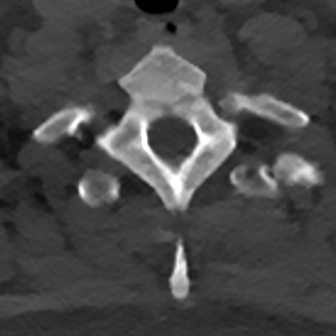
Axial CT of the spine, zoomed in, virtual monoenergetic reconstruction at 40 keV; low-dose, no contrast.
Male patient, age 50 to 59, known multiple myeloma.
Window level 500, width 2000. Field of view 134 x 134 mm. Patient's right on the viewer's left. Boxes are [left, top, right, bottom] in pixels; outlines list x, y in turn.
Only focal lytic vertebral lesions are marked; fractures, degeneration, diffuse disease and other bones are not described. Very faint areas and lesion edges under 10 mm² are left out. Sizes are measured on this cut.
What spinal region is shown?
Cervical and thoracic spine.
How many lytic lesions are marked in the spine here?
No focal lytic lesion is marked on this image.